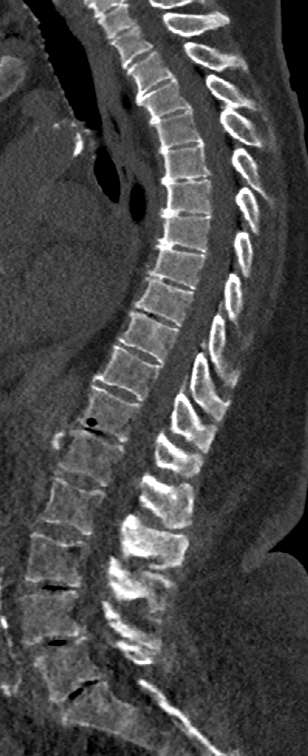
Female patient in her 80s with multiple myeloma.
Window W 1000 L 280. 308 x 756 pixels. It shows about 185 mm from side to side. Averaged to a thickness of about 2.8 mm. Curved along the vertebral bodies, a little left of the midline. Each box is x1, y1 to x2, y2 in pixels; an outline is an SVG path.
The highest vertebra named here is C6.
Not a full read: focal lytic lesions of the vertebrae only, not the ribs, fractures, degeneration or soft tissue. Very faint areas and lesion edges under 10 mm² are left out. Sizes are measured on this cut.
Spine CT, sagittal reformat, standard (polyenergetic) image; non-contrast, dual-layer spectral CT.
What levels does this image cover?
Vertebrae in view: C6 to L5.
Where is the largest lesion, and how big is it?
- 0.8 x 0.5 cm focal osteolytic lesion, at x1=68 y1=547 x2=80 y2=554.